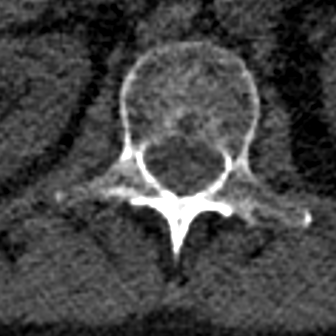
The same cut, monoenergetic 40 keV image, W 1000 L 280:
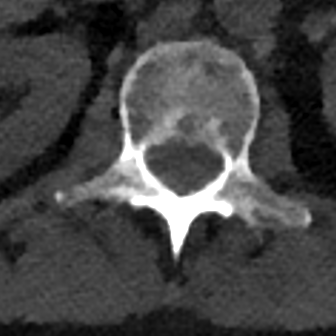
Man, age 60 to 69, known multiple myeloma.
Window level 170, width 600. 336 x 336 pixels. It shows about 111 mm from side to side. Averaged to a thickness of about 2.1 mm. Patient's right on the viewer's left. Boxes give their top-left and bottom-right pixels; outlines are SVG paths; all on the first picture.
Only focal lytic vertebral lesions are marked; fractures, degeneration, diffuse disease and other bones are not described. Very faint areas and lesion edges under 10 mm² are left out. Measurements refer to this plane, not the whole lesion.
First image: axial CT of the spine, zoomed in, conventional reconstruction; unenhanced low-dose dual-energy scan.
The slice lies in the lumbar spine.
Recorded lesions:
[{"label": "focal osteolytic lesion", "size": "10 by 6 mm", "location": "outline M139 113L144 114L150 120V128L136 141L131 137V118Z", "density": "attenuation near 10 HU"},
{"label": "focal osteolytic lesion", "size": "5 by 2 mm", "location": "x1=143 y1=62 x2=156 y2=74"},
{"label": "focal osteolytic lesion", "size": "4 by 3 mm", "location": "x1=205 y1=65 x2=217 y2=75"}]